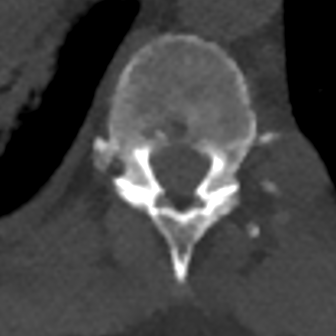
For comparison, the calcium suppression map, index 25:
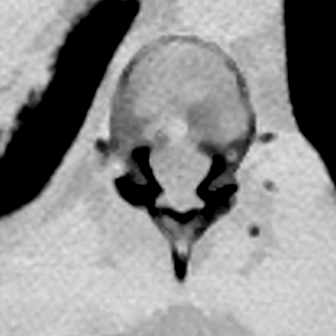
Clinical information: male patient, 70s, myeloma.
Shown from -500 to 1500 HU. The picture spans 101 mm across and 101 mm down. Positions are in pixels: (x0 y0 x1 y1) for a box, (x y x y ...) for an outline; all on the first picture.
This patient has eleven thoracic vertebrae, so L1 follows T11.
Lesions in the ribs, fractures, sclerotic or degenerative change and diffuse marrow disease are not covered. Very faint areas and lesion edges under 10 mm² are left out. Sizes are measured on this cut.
Top picture: axial CT of the spine, zoomed in, 40 keV virtual monoenergetic image; low-dose technique without contrast.
Region: thoracic spine.
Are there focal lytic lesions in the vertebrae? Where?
No lytic lesion was outlined on this cut.